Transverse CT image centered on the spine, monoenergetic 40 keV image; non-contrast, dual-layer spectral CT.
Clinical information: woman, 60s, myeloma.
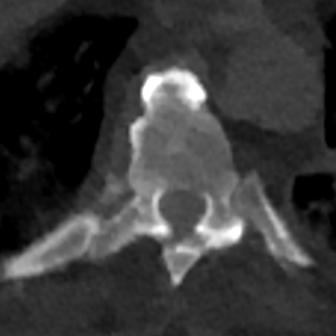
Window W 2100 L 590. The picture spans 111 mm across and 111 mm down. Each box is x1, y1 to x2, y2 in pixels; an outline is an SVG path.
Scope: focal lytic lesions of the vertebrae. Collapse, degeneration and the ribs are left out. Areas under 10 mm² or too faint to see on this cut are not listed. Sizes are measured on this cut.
Thoracic spine.
The vertebra's cross-section is at x1=89 y1=69 x2=243 y2=260.
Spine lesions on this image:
No lytic lesion was outlined on this cut.